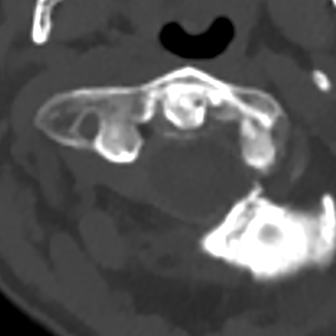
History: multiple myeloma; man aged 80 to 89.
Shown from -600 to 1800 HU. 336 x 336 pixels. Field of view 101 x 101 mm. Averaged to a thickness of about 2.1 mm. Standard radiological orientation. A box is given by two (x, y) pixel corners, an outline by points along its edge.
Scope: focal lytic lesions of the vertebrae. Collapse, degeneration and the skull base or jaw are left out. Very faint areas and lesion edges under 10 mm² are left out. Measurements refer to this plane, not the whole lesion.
Axial CT of the spine, zoomed in, 40 keV virtual monoenergetic image; non-contrast, dual-layer spectral CT.
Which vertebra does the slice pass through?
Levels in the slice: C1 and C2.
C1 lies at (34, 68)-(283, 174).
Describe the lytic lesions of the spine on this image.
No lytic lesion is recorded on this cut.